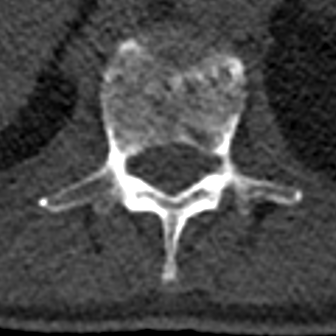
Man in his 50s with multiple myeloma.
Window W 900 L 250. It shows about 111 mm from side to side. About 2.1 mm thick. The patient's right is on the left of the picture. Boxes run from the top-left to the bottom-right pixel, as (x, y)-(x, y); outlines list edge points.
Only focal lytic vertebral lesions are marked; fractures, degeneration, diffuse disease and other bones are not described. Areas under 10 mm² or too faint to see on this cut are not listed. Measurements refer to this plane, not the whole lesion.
Transverse CT image centered on the spine, conventional image; unenhanced low-dose dual-energy scan.
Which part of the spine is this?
Region: lumbar spine.
Level: L1.
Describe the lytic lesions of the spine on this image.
Lytic lesion, 9 x 5 mm, at (151, 95)-(166, 117).
Lytic lesion, 9 x 5 mm, at (187, 126)-(210, 146).